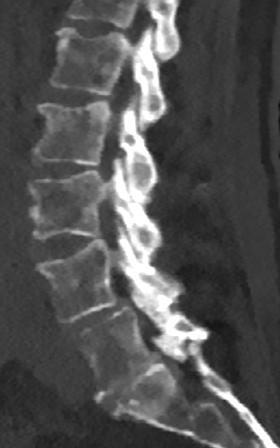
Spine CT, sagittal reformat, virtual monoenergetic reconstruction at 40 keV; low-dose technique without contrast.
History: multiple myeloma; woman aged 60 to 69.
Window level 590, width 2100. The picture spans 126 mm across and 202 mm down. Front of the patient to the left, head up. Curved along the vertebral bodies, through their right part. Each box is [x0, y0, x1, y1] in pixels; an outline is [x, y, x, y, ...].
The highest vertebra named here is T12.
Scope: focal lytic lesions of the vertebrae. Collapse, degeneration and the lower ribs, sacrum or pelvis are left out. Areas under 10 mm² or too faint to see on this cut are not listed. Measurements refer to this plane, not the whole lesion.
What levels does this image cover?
Vertebrae in view: T12 to L5.
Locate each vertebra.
T12: [68, 0, 180, 59]
L1: [49, 29, 165, 124]
L2: [33, 102, 156, 203]
L3: [29, 159, 160, 261]
L4: [38, 226, 182, 322]
L5: [79, 298, 207, 392]
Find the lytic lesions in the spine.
- Focal lytic lesion, 11 x 5 mm, at [70, 39, 93, 52].
- Focal lytic lesion, 20 x 14 mm, outline [56, 187, 62, 191, 67, 191, 69, 196, 74, 198, 74, 203, 80, 208, 80, 217, 73, 223, 73, 226, 61, 225, 64, 215, 68, 212, 66, 206, 55, 207, 51, 204, 48, 206, 47, 211, 42, 209, 41, 198, 47, 196, 51, 190].
- Focal lytic lesion, 19 x 11 mm, outline [97, 250, 102, 252, 104, 263, 101, 266, 92, 261, 89, 263, 89, 265, 94, 270, 99, 271, 99, 273, 95, 274, 81, 287, 79, 285, 81, 276, 75, 270, 73, 263, 84, 263, 87, 260, 88, 255, 93, 257].